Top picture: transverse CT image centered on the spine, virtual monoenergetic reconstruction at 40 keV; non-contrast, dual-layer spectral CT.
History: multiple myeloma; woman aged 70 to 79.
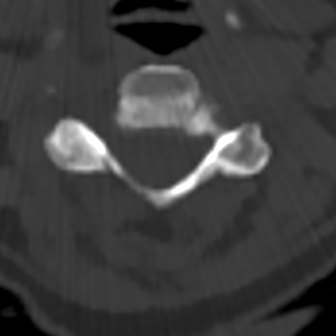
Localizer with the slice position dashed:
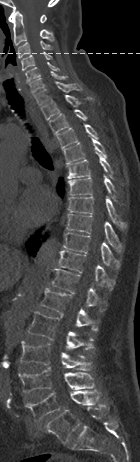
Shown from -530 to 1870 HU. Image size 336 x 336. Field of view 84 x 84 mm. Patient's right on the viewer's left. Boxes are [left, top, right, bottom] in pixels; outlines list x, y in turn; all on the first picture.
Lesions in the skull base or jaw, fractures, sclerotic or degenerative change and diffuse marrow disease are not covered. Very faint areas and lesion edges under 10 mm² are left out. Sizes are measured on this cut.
The slice cuts parts of C3 and C4.
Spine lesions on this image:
No focal lytic lesion is marked on this image.